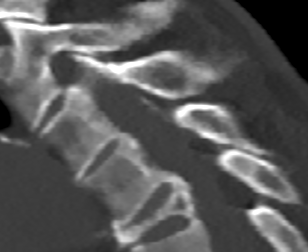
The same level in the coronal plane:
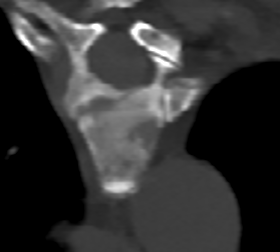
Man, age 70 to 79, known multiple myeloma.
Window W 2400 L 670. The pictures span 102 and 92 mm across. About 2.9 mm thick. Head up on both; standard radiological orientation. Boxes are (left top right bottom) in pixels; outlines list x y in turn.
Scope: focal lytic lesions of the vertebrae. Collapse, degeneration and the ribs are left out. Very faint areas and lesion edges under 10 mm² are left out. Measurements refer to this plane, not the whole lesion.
Spine CT, one level in sagittal and coronal reformats, monoenergetic 40 keV image; low-dose, no contrast.
Thoracic spine.
The pictures are centered on T4. Neighbors in view: T2, T3, T5, T6 and T7.
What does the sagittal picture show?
- 9 x 6 mm focal osteolytic lesion, at (58 120 77 146).
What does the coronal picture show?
11 x 8 mm focal osteolytic lesion, at (128 120 160 147).
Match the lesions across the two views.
Sagittal (58 120 77 146) matches coronal (128 120 160 147).